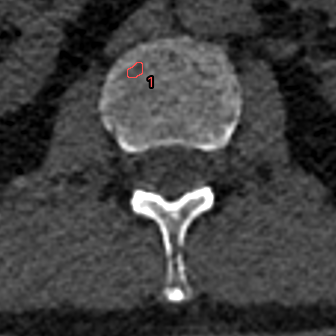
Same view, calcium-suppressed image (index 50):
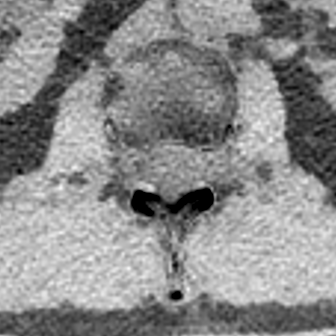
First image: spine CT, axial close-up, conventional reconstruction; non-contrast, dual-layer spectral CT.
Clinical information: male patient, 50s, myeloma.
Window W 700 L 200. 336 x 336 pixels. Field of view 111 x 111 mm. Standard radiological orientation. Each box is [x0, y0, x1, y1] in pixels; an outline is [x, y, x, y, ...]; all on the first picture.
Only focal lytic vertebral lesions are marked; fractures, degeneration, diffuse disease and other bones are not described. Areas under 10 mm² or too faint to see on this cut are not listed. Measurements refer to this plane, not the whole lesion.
Lumbar spine.
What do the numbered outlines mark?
1. Lytic lesion, 0.6 x 0.3 cm, at [128, 63, 141, 76].